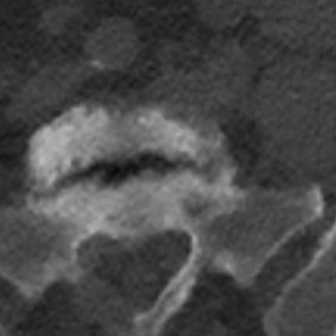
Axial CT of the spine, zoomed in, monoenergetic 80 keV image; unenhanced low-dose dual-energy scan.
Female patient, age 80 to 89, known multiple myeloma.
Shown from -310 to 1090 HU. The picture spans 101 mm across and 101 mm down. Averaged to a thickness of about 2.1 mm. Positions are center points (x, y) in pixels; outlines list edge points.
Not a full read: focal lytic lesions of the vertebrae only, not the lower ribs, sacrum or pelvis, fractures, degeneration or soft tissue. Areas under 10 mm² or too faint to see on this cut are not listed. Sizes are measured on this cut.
The slice lies in the lumbar spine.
The slice passes through L5.
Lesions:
No focal lytic lesion is marked on this image.